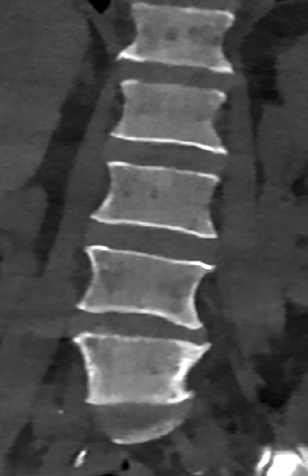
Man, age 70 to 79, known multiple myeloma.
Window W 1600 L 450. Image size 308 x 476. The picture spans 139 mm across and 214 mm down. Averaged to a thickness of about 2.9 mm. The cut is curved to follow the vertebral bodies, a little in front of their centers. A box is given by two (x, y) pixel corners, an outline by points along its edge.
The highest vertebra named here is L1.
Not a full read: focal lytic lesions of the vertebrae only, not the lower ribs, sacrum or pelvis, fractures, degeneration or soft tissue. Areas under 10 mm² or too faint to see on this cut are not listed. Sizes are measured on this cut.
Coronal reconstruction of a spine CT, 40 keV virtual monoenergetic image; non-contrast, dual-layer spectral CT.
Levels shown: L1 to L5.
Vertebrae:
L1: (119, 3)-(234, 72); L2: (112, 81)-(225, 153); L3: (92, 161)-(218, 237); L4: (77, 245)-(214, 327); L5: (73, 332)-(208, 404)
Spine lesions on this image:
0.7 x 0.6 cm focal lytic lesion, at (165, 28)-(177, 40). 1.6 x 0.6 cm focal lytic lesion, at (187, 27)-(221, 45). Focal lytic lesion, 1.3 x 1.1 cm, at (102, 269)-(125, 293). Focal lytic lesion, 0.5 x 0.3 cm, at (87, 338)-(95, 345).
Total: four focal lytic lesions. The largest measures 1.6 x 0.6 cm.